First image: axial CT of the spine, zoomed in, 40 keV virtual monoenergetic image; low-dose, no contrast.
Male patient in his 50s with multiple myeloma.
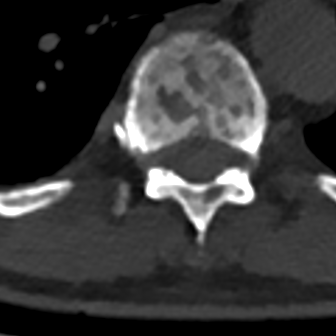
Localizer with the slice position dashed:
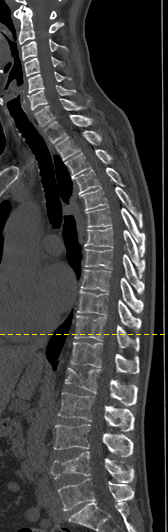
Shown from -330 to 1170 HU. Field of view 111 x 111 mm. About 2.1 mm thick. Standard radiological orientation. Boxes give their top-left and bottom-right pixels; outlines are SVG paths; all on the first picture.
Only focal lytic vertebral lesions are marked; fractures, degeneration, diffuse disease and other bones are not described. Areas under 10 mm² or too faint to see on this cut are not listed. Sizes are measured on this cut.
Level: T11.
Vertebra: x1=117 y1=33 x2=267 y2=233.
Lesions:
[{"label": "focal lytic lesion", "size": "16 by 9 mm", "location": "in 2 parts (size of the first), outline M161 86L167 95L182 92L183 98L197 112L183 121H173L157 102L159 96L156 90Z and x1=184 y1=55 x2=203 y2=92"},
{"label": "focal lytic lesion", "size": "6 by 4 mm", "location": "x1=205 y1=187 x2=222 y2=200"},
{"label": "focal lytic lesion", "size": "7 by 5 mm", "location": "x1=207 y1=90 x2=225 y2=106"},
{"label": "focal lytic lesion", "size": "7 by 4 mm", "location": "x1=216 y1=56 x2=228 y2=77"},
{"label": "focal lytic lesion", "size": "4 by 3 mm", "location": "x1=229 y1=106 x2=242 y2=116"}]